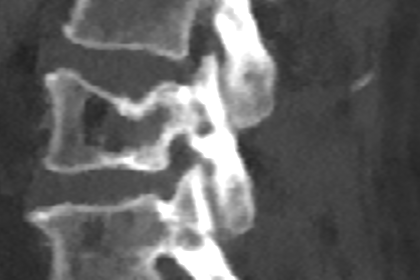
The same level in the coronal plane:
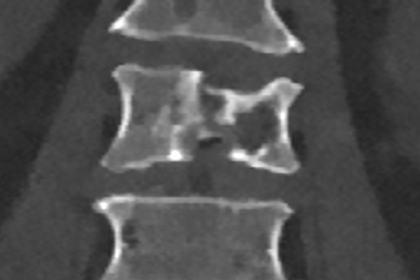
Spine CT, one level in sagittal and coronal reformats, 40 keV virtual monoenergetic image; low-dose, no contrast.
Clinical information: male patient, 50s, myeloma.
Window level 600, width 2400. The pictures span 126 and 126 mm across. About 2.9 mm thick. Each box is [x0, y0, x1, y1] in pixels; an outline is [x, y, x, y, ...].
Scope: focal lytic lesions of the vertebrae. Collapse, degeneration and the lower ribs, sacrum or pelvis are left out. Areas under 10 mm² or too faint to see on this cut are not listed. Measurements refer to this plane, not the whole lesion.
Region: lumbar spine.
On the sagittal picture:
| Label | Size on this cut | Position |
|---|---|---|
| osteolytic lesion | 27 mm | outline [91, 92, 104, 99, 121, 116, 135, 122, 153, 115, 159, 109, 167, 112, 167, 117, 159, 125, 155, 142, 125, 145, 118, 151, 106, 151, 85, 144, 81, 118] |
| osteolytic lesion | 14 mm | [81, 216, 112, 257] |
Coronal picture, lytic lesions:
| Finding | Size | Location |
|---|---|---|
| osteolytic lesion | partly shown | [177, 0, 195, 16] |
| osteolytic lesion | 29 mm | in 2 parts (size of the first), outline [260, 103, 272, 109, 277, 117, 277, 136, 272, 148, 261, 145, 250, 154, 238, 145, 230, 148, 225, 158, 195, 158, 184, 144, 183, 135, 191, 129, 197, 130, 198, 139, 212, 136, 204, 121, 210, 119, 220, 125, 233, 125, 239, 114, 252, 110] and [203, 95, 221, 114] |
| osteolytic lesion | 8 mm | [122, 220, 138, 248] |